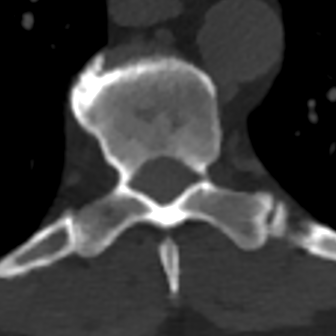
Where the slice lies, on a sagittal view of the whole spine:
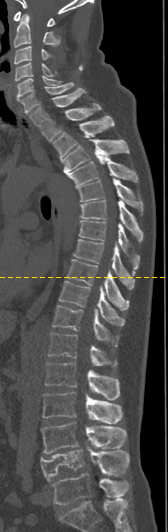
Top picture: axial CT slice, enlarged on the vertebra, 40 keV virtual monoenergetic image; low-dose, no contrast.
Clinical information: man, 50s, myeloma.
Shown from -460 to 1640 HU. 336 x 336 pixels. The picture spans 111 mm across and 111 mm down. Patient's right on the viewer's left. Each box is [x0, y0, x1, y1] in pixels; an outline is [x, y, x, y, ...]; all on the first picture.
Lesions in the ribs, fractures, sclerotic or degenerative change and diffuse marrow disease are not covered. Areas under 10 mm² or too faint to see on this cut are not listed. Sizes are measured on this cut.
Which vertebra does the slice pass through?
The slice cuts parts of T8 and T9.
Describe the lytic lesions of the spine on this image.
- Focal lytic lesion, 0.8 x 0.6 cm, at [134, 106, 157, 123].